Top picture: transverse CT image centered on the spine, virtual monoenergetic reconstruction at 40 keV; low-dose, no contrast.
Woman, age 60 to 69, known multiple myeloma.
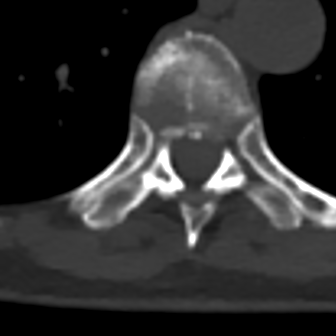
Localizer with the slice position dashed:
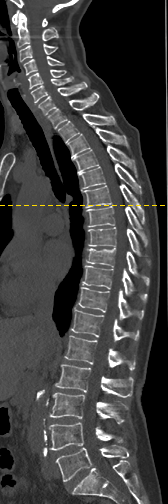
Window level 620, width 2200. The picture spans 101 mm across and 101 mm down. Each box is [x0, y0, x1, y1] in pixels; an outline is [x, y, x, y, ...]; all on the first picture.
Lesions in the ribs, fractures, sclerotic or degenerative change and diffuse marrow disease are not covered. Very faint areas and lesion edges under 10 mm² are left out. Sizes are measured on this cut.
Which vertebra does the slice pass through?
The slice cuts parts of T6 and T7.
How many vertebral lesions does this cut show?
No focal lytic lesion is marked on this image.